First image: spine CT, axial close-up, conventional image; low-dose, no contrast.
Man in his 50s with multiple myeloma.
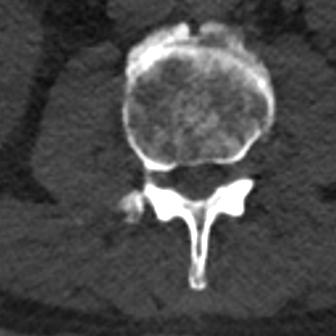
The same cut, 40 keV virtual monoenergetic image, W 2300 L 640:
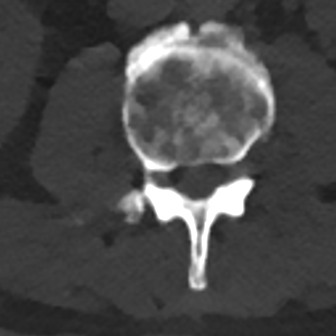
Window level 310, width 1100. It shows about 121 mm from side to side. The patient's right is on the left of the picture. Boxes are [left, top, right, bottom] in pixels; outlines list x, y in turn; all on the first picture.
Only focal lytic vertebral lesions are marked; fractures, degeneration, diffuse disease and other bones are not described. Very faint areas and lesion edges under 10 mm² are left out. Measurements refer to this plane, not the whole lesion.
Region: lumbar spine.
This is L3.
Vertebra: [121, 24, 272, 289].
Recorded lesions:
| Finding | Size | Location |
|---|---|---|
| focal osteolytic lesion | 21 mm | in 4 parts (size of the first), outline [143, 84, 151, 84, 158, 90, 159, 106, 167, 109, 172, 117, 172, 122, 169, 125, 154, 127, 150, 141, 147, 141, 136, 128, 131, 127, 131, 117, 134, 114, 143, 119, 148, 115, 136, 98, 136, 93, 141, 90], outline [216, 74, 225, 77, 228, 88, 241, 97, 241, 108, 233, 119, 233, 125, 238, 128, 238, 133, 243, 141, 239, 141, 235, 134, 229, 133, 227, 123, 221, 120, 218, 114, 219, 111, 226, 111, 227, 105, 213, 106, 213, 98, 208, 89, 200, 94, 194, 93, 195, 90, 205, 84, 206, 79, 213, 79], [162, 61, 190, 89] and [162, 143, 175, 157] |
| focal osteolytic lesion | 7 mm | [252, 100, 264, 118] |